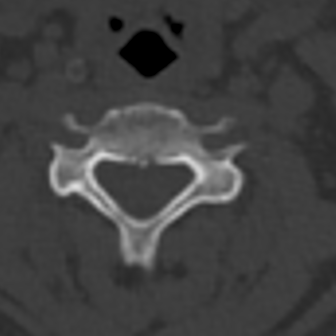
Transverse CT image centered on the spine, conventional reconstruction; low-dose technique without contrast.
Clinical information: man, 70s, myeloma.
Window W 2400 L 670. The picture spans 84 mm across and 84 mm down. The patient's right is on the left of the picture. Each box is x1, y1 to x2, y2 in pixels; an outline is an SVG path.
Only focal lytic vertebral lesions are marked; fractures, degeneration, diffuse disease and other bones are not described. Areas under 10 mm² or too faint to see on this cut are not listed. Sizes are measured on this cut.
Cervical spine.
The slice passes through C4.
Vertebra: x1=46 y1=102 x2=244 y2=265.
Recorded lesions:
No lytic lesion is recorded on this cut.